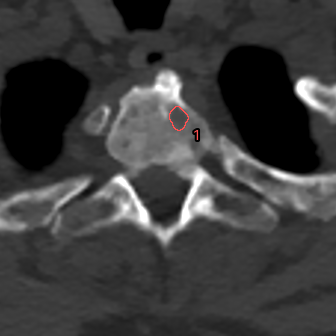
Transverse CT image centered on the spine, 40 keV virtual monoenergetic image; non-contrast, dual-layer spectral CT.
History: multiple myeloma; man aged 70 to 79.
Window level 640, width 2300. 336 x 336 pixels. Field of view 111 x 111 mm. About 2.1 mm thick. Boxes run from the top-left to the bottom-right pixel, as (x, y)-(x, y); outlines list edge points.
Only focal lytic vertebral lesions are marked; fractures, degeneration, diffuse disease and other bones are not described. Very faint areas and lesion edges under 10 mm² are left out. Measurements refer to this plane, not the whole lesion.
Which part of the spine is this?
Thoracic spine.
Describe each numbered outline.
1. 8 mm focal lytic lesion, at (170, 107)-(187, 129).